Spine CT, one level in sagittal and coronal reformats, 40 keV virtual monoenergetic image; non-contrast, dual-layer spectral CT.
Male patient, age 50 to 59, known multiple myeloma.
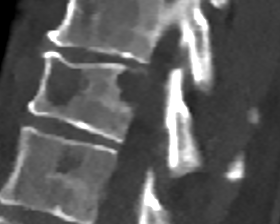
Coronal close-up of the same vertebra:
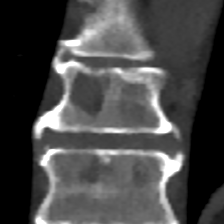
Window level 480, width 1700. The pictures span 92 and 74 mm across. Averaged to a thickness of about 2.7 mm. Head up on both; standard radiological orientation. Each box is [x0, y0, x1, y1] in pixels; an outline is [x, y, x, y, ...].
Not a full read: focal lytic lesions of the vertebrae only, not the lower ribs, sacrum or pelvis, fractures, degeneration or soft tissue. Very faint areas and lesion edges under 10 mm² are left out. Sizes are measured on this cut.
Region: thoracic spine.
Centered on T11. Also in view: T10 and T12.
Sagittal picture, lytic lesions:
Partly shown focal osteolytic lesion, at [81, 0, 96, 26].
15 x 13 mm focal osteolytic lesion, at [48, 62, 88, 106].
9 x 6 mm focal osteolytic lesion, at [56, 151, 81, 173].
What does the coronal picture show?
- 15 x 11 mm focal osteolytic lesion, at [71, 73, 104, 115].
- 10 x 6 mm focal osteolytic lesion, at [80, 159, 108, 183].
- 6 x 3 mm focal osteolytic lesion, at [132, 164, 143, 181].
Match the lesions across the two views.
The lesion at [48, 62, 88, 106] (sagittal) is the one at [71, 73, 104, 115] (coronal): 13 mm front to back, 11 mm side to side, 15 mm tall.
Sagittal [56, 151, 81, 173] matches coronal [80, 159, 108, 183]; AP 8 mm, transverse 9 mm, craniocaudal 8 mm.